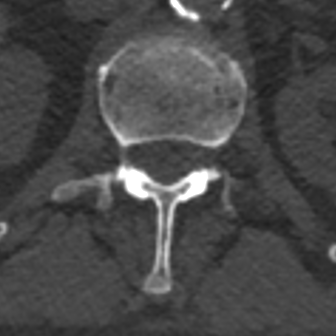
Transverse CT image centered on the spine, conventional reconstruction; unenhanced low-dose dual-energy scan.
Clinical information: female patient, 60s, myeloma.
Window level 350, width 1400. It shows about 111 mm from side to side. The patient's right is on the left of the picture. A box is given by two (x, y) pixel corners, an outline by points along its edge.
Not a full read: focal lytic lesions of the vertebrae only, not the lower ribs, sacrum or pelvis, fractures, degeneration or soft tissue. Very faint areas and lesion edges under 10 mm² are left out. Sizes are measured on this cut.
Lumbar spine.
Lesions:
Lytic lesion, 5 by 3 mm, at (105, 76)-(114, 90).